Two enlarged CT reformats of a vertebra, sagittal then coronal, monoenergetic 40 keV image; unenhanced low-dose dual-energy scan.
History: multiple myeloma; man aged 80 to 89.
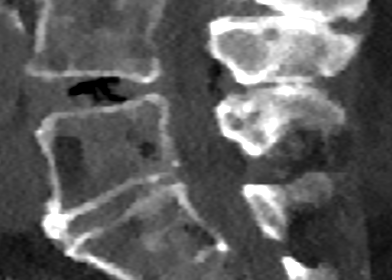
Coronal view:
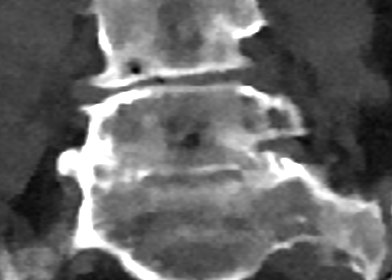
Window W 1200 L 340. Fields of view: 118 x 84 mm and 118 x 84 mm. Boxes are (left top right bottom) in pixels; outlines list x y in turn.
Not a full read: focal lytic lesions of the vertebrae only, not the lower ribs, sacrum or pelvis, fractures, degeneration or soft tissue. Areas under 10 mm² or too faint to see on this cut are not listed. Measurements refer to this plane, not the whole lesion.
Region: lumbar spine.
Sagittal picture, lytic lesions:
[{"label": "lytic lesion", "size": "1.5 x 0.9 cm", "location": "(52 135 83 185)"},
{"label": "lytic lesion", "size": "0.7 x 0.5 cm", "location": "(138 141 158 159)"}]
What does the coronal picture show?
[{"label": "lytic lesion", "size": "0.7 x 0.5 cm", "location": "(180 132 200 149)"}]
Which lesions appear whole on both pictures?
The lesion at (138 141 158 159) (sagittal) is the one at (180 132 200 149) (coronal): 6 mm front to back, 6 mm side to side, 6 mm tall.